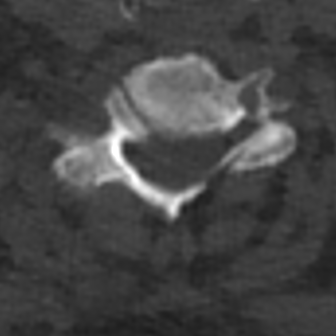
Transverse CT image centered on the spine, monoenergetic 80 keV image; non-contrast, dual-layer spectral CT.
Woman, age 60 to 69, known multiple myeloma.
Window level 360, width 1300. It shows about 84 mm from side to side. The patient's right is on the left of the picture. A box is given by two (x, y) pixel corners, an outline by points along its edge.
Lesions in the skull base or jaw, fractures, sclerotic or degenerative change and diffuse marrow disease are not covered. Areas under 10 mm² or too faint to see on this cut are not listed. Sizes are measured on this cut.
Region: cervical spine.
Spine lesions on this image:
No lytic lesion is recorded on this cut.